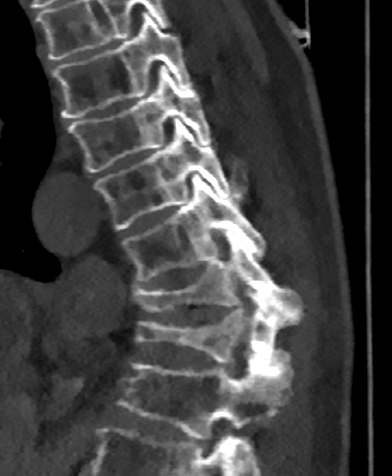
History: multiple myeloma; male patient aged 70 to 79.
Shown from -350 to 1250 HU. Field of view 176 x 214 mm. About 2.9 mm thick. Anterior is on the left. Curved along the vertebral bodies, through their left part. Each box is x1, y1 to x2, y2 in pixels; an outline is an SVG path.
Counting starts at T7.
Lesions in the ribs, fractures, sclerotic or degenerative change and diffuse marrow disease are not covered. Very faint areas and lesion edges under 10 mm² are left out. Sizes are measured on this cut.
Sagittal CT reformat of the spine, monoenergetic 40 keV image; low-dose technique without contrast.
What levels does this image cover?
Levels shown: T7 to L3.
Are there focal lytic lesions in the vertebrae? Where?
- 18 mm osteolytic lesion, in 3 parts (size of the first), x1=51 y1=17 x2=77 y2=51, outline M94 1L101 6L103 11H109L111 7L114 6L120 8V12L109 14L108 22L99 24L92 12V2Z and x1=82 y1=25 x2=89 y2=36.
- 16 mm osteolytic lesion, at x1=70 y1=74 x2=97 y2=104.
- 17 mm osteolytic lesion, at x1=107 y1=57 x2=128 y2=93.
- 17 mm osteolytic lesion, at x1=103 y1=121 x2=138 y2=154.
- 7 mm osteolytic lesion, at x1=146 y1=114 x2=160 y2=120.
- 22 mm osteolytic lesion, in 3 parts (size of the first), outline M134 171L147 180V184L141 189V193L147 197V203L144 207H132L129 216L123 217L122 207L137 193V191L127 183L128 180L126 177L128 173Z, x1=150 y1=192 x2=161 y2=204 and x1=107 y1=184 x2=117 y2=198.
- 4 mm osteolytic lesion, at x1=163 y1=169 x2=170 y2=177.
- 24 mm osteolytic lesion, in 2 parts (size of the first), outline M179 226H181L186 233L188 249L182 252L177 261L160 257L154 262L153 267L146 266L139 250V242L149 238L158 239L172 250L181 252V239L178 235Z and x1=209 y1=210 x2=221 y2=218.
- 6 mm osteolytic lesion, at x1=142 y1=328 x2=153 y2=339.
- 5 mm osteolytic lesion, at x1=204 y1=338 x2=214 y2=345.
- 34 mm osteolytic lesion, in 2 parts (size of the first), outline M175 377L196 382H201L205 377L216 378L217 387L214 391L219 405L209 411L195 403L190 415L184 419L172 417L165 411H151L150 408L159 402L166 401L171 393L174 395L177 393L178 386L175 384L172 387L170 382V378Z and x1=130 y1=379 x2=149 y2=406.
- Partly shown osteolytic lesion, outline M112 439L119 441L110 453L112 462L126 461L125 458L129 454L125 448L131 442L140 447L164 450L165 457L160 461V464L155 463L153 459H146L147 463L138 466L141 471L158 475H117L108 473L107 468L110 466L106 463L109 453L107 444Z.